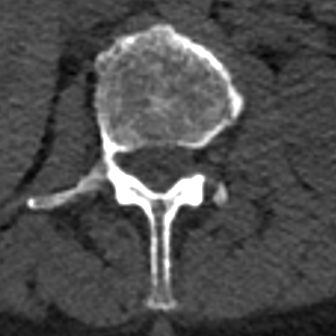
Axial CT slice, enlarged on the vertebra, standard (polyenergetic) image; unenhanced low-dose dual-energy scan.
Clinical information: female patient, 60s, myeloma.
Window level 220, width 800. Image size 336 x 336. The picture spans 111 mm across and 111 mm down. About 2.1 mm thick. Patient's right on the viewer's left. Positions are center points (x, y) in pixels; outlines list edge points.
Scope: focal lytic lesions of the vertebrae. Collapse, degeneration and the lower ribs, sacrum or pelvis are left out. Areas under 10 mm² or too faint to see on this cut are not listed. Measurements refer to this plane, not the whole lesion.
Region: lumbar spine.
Lesions:
No focal lytic lesion is marked on this image.